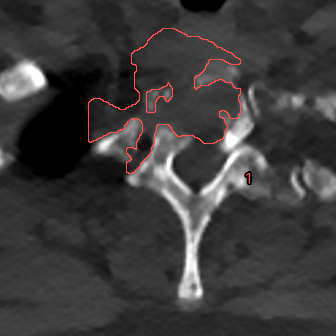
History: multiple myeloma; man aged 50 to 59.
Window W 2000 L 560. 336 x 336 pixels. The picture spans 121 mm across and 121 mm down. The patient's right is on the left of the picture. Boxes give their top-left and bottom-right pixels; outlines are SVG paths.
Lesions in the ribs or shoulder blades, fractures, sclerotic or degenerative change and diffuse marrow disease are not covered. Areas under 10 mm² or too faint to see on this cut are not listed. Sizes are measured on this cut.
Axial CT of the spine, zoomed in, virtual monoenergetic reconstruction at 40 keV; non-contrast, dual-layer spectral CT.
Region: thoracic spine.
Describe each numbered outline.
1. Focal lytic lesion, 61 x 44 mm, outline M163 29L206 40L239 60L209 58L193 77L195 90L219 80L239 89V112L231 117L218 111L226 127L213 142L178 135L168 123H157L149 153L129 172L127 149H137L142 121L132 117L122 128L90 141L89 103L99 99L119 110L135 105L140 92L132 54Z.